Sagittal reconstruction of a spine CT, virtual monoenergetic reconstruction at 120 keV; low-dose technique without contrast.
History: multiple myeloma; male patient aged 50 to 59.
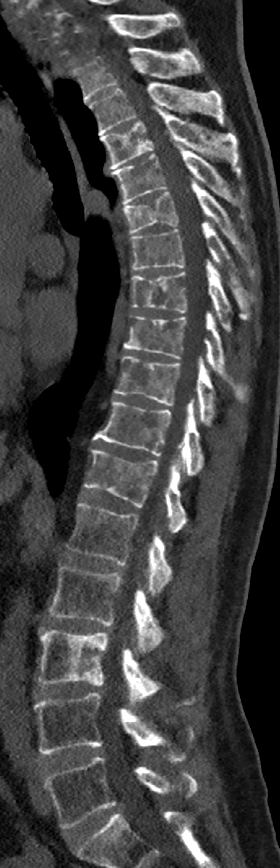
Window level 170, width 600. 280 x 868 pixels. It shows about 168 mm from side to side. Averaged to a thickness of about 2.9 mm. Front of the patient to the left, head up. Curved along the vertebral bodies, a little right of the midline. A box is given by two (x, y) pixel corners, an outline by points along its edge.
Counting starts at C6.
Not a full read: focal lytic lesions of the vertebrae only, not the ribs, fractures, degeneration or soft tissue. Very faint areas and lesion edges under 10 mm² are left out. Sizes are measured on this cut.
Vertebrae in view: C6 to L5.
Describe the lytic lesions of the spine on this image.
Partly shown focal lytic lesion, in 2 parts, outline (42, 0) (56, 0) (65, 11) (54, 14) (54, 25) (60, 25) (63, 17) (79, 16) (88, 27) (96, 30) (100, 44) (95, 51) (102, 52) (95, 58) (107, 65) (95, 64) (97, 62) (91, 60) (79, 66) (76, 62) (79, 59) (70, 57) (67, 73) (76, 80) (53, 71) (51, 63) (27, 43) (33, 33) (23, 24) (26, 12) and (105, 68)-(112, 72).
14 mm focal lytic lesion, in 2 parts (size of the first), (109, 140)-(127, 160) and (130, 133)-(141, 144).
17 mm focal lytic lesion, at (130, 160)-(154, 175).
8 mm focal lytic lesion, at (138, 184)-(151, 191).
9 mm focal lytic lesion, at (159, 199)-(169, 213).
11 mm focal lytic lesion, at (138, 247)-(145, 263).
7 mm focal lytic lesion, at (159, 257)-(170, 263).
16 mm focal lytic lesion, in 2 parts (size of the first), (152, 287)-(174, 307) and (133, 281)-(149, 305).
7 mm focal lytic lesion, at (177, 278)-(186, 286).
9 mm focal lytic lesion, in 5 parts (size of the first), (164, 322)-(178, 328), (163, 345)-(171, 352), (145, 320)-(151, 328), (148, 344)-(159, 347) and (157, 338)-(164, 343).
5 mm focal lytic lesion, at (123, 360)-(130, 367).
19 mm focal lytic lesion, at (127, 363)-(147, 391).
7 mm focal lytic lesion, at (120, 421)-(129, 431).
11 mm focal lytic lesion, at (140, 413)-(156, 427).
8 mm focal lytic lesion, at (146, 439)-(156, 448).
20 mm focal lytic lesion, at (89, 456)-(113, 486).
8 mm focal lytic lesion, at (126, 490)-(139, 498).
5 mm focal lytic lesion, at (172, 494)-(176, 501).
13 mm focal lytic lesion, at (81, 586)-(102, 596).
11 mm focal lytic lesion, in 2 parts (size of the first), (82, 646)-(98, 659) and (77, 662)-(94, 676).